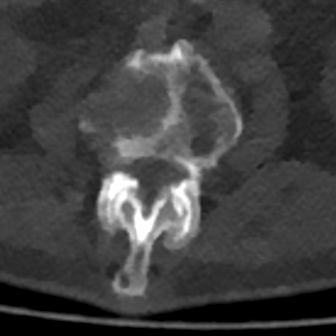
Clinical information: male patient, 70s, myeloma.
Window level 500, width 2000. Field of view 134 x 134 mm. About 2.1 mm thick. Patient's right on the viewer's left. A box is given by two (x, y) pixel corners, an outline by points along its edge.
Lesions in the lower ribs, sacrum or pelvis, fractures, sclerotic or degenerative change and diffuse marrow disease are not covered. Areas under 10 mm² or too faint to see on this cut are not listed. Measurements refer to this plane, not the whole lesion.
Spine CT, axial close-up, virtual monoenergetic reconstruction at 40 keV; low-dose, no contrast.
Lumbar spine.
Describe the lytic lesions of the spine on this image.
- Focal lytic lesion, 4 x 3 mm, at (120, 276)-(129, 285).
- Focal lytic lesion, 23 x 11 mm, at (188, 99)-(216, 155).
- Focal lytic lesion, 7 x 3 mm, at (193, 81)-(209, 90).